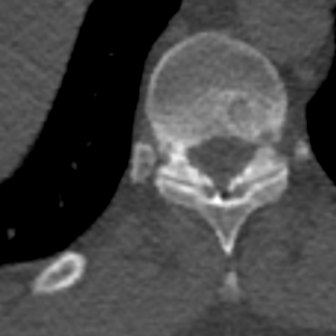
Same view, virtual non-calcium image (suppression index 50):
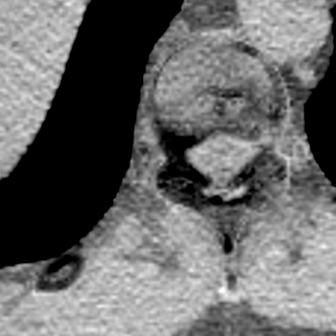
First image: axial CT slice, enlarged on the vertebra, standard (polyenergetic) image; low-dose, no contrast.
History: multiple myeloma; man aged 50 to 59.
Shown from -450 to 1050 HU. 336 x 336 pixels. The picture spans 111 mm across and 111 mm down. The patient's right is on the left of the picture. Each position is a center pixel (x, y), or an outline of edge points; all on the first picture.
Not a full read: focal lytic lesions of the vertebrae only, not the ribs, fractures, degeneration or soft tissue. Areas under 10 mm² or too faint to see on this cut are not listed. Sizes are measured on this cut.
Region: thoracic spine.
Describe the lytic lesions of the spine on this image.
No lytic lesion is recorded on this cut.